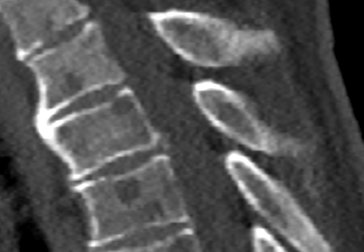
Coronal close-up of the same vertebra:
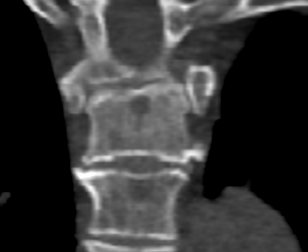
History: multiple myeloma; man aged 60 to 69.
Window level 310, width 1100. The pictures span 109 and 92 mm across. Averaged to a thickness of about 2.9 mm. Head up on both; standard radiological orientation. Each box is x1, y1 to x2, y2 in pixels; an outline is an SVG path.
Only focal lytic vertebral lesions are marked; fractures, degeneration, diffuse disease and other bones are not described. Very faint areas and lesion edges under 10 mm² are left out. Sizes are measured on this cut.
Spine CT, one level in sagittal and coronal reformats, conventional reconstruction; unenhanced low-dose dual-energy scan.
The pictures show the thoracic spine.
Centered on T4. Neighbors in view: T2, T3, T5 and T6.
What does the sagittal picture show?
Osteolytic lesion, 7 by 5 mm, at x1=63 y1=73 x2=81 y2=93.
Osteolytic lesion, 10 by 5 mm, outline M63 126L71 128L69 141L73 144L84 142L85 149L74 152L66 146L67 141L59 137V128Z.
Osteolytic lesion, 16 by 7 mm, outline M117 98L127 99L133 104L146 128L149 138L145 143H132L130 137L133 133L129 123L112 113L111 107Z; attenuation near 100 HU.
Osteolytic lesion, 8 by 7 mm, at x1=115 y1=179 x2=140 y2=203; attenuation near 50 HU.
Osteolytic lesion, 8 by 6 mm, at x1=138 y1=201 x2=162 y2=221.
Osteolytic lesion, partly visible, at x1=169 y1=237 x2=192 y2=251.
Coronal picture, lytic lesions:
- Osteolytic lesion, 8 by 6 mm, at x1=128 y1=98 x2=150 y2=123.
- Osteolytic lesion, 9 by 6 mm, seen as 2 separate areas, of which the first was measured, x1=128 y1=180 x2=158 y2=201 and x1=115 y1=210 x2=124 y2=225; attenuation near 60 HU.
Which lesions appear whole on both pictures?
The lesion at x1=111 y1=98 x2=149 y2=143 (sagittal) is the one at x1=128 y1=98 x2=150 y2=123 (coronal): 12 mm front to back, 7 mm side to side, 14 mm tall.